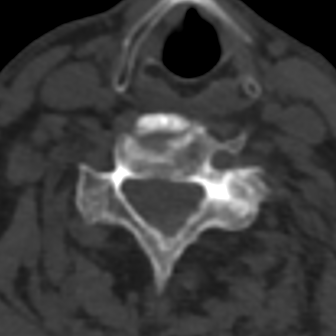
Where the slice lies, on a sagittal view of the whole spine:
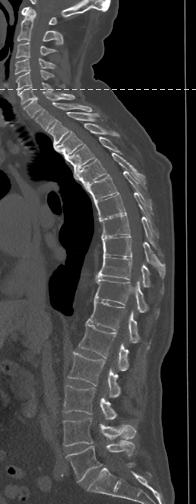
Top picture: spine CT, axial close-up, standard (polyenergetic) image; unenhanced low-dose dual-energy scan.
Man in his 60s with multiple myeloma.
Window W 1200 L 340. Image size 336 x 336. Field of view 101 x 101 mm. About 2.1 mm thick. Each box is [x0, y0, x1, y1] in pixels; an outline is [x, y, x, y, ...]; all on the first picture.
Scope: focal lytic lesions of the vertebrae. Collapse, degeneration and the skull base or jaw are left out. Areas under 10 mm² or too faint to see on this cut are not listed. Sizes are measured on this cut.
The slice cuts parts of C5, C6 and C7.
C6 lies at [76, 127, 260, 288].
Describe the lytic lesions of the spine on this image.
No lytic lesion is recorded on this cut.